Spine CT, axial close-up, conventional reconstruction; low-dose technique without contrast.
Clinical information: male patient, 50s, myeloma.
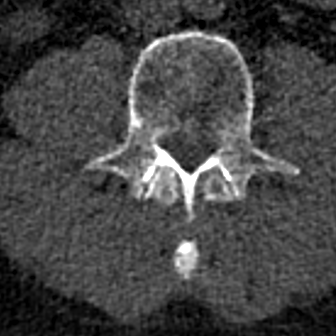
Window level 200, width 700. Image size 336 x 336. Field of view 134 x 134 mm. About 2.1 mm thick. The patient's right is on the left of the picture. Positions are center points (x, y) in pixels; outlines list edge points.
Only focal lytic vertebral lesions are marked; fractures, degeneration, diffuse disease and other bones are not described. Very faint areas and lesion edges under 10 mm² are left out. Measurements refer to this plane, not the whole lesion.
The slice lies in the lumbar spine.
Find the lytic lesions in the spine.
No focal lytic lesion is marked on this image.